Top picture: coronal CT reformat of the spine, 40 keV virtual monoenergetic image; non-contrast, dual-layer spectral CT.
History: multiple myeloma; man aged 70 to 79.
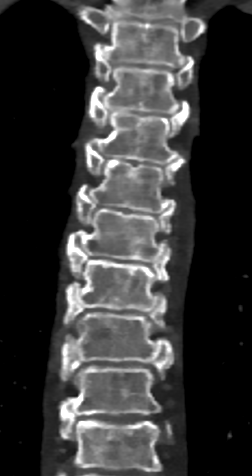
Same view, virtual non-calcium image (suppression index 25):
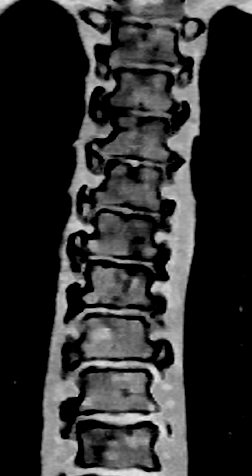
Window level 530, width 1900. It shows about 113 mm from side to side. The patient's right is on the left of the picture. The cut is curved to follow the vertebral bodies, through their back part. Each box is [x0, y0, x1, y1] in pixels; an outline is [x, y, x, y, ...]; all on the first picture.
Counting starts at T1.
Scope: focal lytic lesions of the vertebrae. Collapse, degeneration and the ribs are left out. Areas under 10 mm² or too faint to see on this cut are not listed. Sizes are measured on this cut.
The image shows T1 to T10.
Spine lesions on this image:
5 mm focal osteolytic lesion, at [99, 195, 106, 204].
5 mm focal osteolytic lesion, at [88, 241, 97, 249].
4 mm focal osteolytic lesion, at [146, 248, 154, 255].
11 mm focal osteolytic lesion, at [89, 328, 112, 339].
5 mm focal osteolytic lesion, at [125, 437, 134, 444].